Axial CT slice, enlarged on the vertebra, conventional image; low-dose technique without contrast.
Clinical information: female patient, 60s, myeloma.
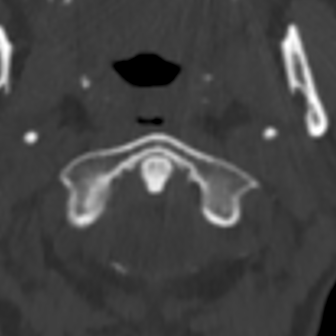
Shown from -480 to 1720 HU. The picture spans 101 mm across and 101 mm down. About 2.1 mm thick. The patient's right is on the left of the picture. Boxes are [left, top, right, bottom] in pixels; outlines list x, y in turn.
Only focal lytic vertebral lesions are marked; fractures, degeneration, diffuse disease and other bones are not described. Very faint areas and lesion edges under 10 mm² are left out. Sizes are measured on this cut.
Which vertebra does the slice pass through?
The slice cuts parts of C1 and C2.
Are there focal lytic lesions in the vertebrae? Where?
No lytic lesion is recorded on this cut.